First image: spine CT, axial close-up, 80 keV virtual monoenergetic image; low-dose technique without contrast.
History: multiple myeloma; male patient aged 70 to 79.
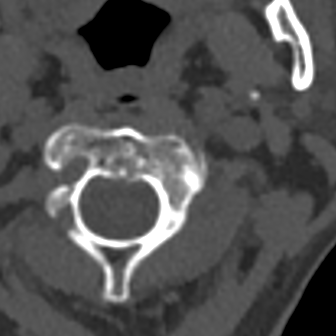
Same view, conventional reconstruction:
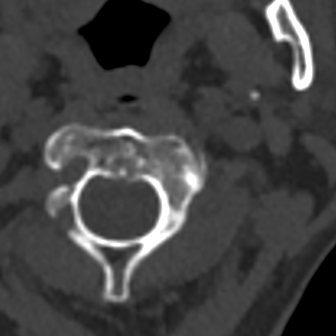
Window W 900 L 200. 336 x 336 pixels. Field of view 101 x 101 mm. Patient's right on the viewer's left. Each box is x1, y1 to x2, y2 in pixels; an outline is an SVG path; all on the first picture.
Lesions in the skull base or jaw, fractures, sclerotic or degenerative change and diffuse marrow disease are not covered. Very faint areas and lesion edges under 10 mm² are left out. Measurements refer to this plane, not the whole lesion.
The slice passes through C2.
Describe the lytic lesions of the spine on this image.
Lytic lesion, 0.5 x 0.3 cm, at x1=61 y1=208 x2=70 y2=223. Lytic lesion, 0.8 x 0.2 cm, at x1=91 y1=139 x2=115 y2=147.
Summary: two lytic lesions. Largest: 0.8 x 0.2 cm.